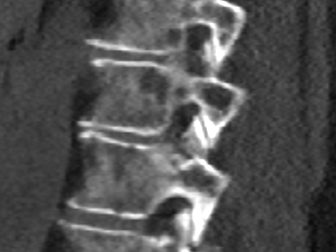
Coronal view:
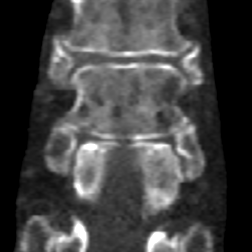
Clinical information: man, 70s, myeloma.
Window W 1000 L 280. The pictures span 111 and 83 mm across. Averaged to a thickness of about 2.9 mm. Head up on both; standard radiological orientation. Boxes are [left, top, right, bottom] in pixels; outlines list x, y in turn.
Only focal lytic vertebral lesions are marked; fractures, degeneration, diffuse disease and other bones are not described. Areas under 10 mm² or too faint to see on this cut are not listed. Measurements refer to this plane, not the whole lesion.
Sagittal and coronal CT close-ups of one vertebra, standard (polyenergetic) image; low-dose technique without contrast.
Region: thoracic spine.
The pictures are centered on T9. Also in view: T8, T10 and T11.
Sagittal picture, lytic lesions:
6 by 4 mm focal lytic lesion, at [166, 28, 180, 43]. Focal lytic lesion, 12 by 7 mm, outline [148, 67, 153, 67, 165, 79, 163, 99, 159, 99, 143, 88, 142, 72]; about 20 HU inside. Focal lytic lesion, 6 by 3 mm, at [116, 160, 124, 178].
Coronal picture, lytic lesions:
Focal lytic lesion, partly shown, at [118, 0, 129, 30]. 4 by 3 mm focal lytic lesion, at [79, 105, 88, 116]. Focal lytic lesion, 11 by 7 mm, outline [173, 77, 176, 78, 176, 99, 170, 103, 164, 102, 158, 105, 154, 94, 163, 87, 167, 79]; about 20 HU inside. 6 by 3 mm focal lytic lesion, at [157, 111, 169, 127].
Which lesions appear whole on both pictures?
The lesion at [141, 67, 165, 99] (sagittal) is the one at [154, 77, 176, 105] (coronal): 8 mm front to back, 7 mm side to side, 11 mm tall.